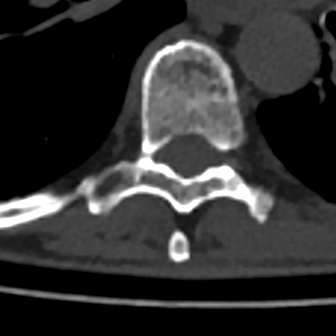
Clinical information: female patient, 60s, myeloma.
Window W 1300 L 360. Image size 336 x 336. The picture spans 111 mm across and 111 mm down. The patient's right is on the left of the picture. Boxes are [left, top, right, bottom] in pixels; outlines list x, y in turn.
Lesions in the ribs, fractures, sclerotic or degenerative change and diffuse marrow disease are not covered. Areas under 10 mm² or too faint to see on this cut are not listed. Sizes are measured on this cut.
Axial CT of the spine, zoomed in, monoenergetic 40 keV image; low-dose technique without contrast.
The slice lies in the thoracic spine.
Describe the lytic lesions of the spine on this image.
Lytic lesion, 21 mm, outline [161, 58, 165, 59, 166, 68, 175, 61, 190, 60, 215, 70, 218, 76, 208, 77, 192, 68, 189, 70, 187, 81, 184, 82, 181, 76, 178, 83, 170, 83, 166, 77, 161, 77, 157, 73, 157, 65].
In all, one lytic lesion on this image.